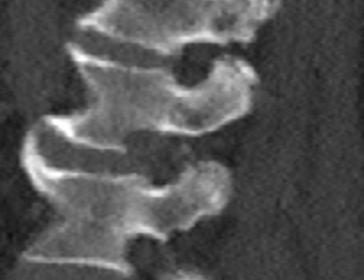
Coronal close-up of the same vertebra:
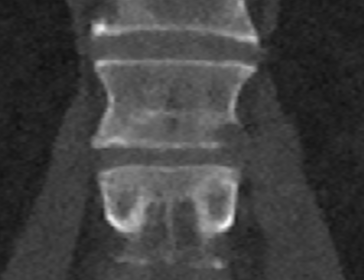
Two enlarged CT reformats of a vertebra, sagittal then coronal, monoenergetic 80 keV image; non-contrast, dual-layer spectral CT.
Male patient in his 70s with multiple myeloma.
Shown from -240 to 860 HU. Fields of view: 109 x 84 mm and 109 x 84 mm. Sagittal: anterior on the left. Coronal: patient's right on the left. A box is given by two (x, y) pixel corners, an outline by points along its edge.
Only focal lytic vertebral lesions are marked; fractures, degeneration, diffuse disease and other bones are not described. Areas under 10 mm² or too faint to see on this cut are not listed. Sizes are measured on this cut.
Thoracic and lumbar spine.
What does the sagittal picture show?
0.8 x 0.6 cm lytic lesion, at (124, 131)-(148, 152).
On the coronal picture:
- Partly shown lytic lesion, at (104, 0)-(118, 23).
- 0.7 x 0.6 cm lytic lesion, at (215, 124)-(237, 145).
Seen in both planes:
The lesion at (124, 131)-(148, 152) (sagittal) is the one at (215, 124)-(237, 145) (coronal): 7 mm front to back, 7 mm side to side, 6 mm tall.